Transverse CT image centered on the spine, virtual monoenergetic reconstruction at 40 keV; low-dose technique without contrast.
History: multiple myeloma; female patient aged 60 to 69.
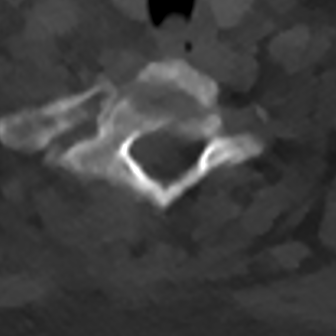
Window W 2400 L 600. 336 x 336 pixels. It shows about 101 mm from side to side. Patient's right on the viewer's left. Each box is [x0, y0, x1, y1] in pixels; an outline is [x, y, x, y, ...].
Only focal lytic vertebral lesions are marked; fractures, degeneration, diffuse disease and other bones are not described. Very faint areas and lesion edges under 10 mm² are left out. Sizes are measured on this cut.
Cervical and thoracic spine.
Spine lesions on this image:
No lytic lesion was outlined on this cut.